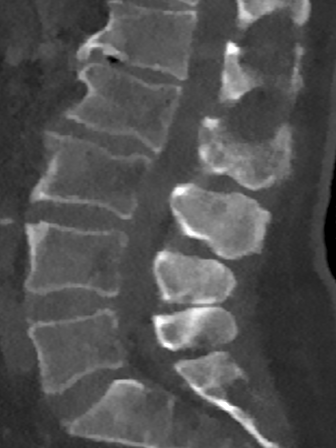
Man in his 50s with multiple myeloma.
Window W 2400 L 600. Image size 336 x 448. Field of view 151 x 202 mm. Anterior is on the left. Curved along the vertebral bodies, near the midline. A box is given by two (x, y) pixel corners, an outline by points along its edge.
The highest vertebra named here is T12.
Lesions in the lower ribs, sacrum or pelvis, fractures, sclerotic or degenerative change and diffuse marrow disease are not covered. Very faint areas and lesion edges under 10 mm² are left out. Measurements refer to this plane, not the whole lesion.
Sagittal reconstruction of a spine CT, virtual monoenergetic reconstruction at 40 keV; low-dose technique without contrast.
Vertebrae in view: T12 to L5.
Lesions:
No lytic lesion was outlined on this cut.